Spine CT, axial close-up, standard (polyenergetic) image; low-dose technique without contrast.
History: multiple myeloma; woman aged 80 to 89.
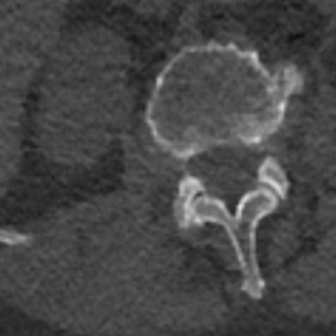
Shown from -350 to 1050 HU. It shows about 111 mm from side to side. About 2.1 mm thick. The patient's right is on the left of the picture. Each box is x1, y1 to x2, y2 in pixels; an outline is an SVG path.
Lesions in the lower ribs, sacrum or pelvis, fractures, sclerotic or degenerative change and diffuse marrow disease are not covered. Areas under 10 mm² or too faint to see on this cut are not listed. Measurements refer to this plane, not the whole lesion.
The slice lies in the lumbar spine.
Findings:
No lytic lesion is recorded on this cut.